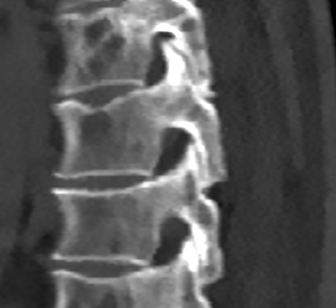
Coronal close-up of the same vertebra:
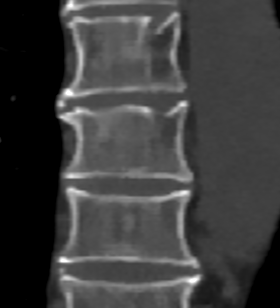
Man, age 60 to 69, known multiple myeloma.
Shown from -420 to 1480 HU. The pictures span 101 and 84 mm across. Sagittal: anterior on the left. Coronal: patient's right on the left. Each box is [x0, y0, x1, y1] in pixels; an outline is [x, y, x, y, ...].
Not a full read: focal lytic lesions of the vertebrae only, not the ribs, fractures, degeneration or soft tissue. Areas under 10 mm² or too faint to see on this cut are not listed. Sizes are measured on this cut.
Two enlarged CT reformats of a vertebra, sagittal then coronal, 40 keV virtual monoenergetic image; low-dose technique without contrast.
Thoracic spine.
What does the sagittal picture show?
- Focal lytic lesion, 16 by 11 mm, outline [98, 20, 108, 21, 109, 28, 97, 38, 97, 44, 102, 45, 112, 36, 121, 37, 122, 44, 113, 56, 102, 55, 100, 60, 103, 67, 99, 72, 94, 72, 88, 66, 88, 61, 96, 50, 88, 43, 84, 31].
- Focal lytic lesion, 12 by 9 mm, at [79, 112, 109, 145].
- Focal lytic lesion, 8 by 6 mm, at [81, 198, 103, 222].
- Focal lytic lesion, partly visible, at [92, 292, 116, 307].
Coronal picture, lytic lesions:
Focal lytic lesion, 7 by 3 mm, at [86, 33, 98, 57].
Focal lytic lesion, 16 by 8 mm, at [145, 27, 173, 77].
Focal lytic lesion, 12 by 7 mm, at [152, 112, 176, 147].
Focal lytic lesion, 8 by 4 mm, at [161, 201, 176, 225].
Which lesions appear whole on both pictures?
The lesion at [84, 20, 122, 72] (sagittal) is the one at [145, 27, 173, 77] (coronal): 12 mm front to back, 8 mm side to side, 16 mm tall.
Sagittal [79, 112, 109, 145] matches coronal [152, 112, 176, 147]; AP 9 mm, transverse 7 mm, craniocaudal 11 mm.
Sagittal [81, 198, 103, 222] matches coronal [161, 201, 176, 225]; AP 7 mm, transverse 5 mm, craniocaudal 7 mm.